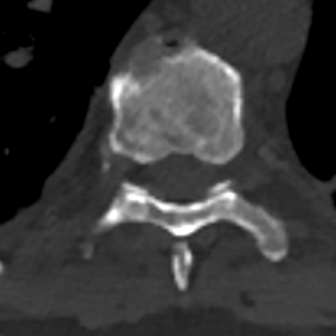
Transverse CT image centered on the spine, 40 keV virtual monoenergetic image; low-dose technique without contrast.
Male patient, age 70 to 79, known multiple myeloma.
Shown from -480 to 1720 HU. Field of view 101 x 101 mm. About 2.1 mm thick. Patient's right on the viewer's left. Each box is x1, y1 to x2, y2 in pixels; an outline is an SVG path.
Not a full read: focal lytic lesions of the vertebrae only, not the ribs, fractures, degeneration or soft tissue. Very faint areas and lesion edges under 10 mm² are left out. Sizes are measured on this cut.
The slice lies in the thoracic spine.
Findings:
No lytic lesion was outlined on this cut.